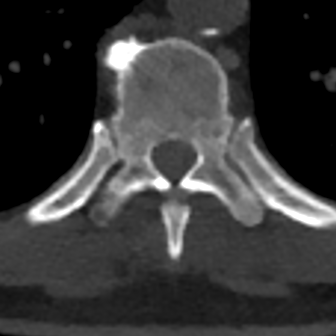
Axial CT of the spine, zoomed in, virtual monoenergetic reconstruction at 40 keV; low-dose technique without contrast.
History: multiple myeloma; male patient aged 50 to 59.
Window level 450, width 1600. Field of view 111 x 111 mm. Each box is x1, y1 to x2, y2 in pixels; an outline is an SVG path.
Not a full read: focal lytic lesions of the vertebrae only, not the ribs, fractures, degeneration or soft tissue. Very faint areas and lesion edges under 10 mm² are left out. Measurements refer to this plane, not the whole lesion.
Thoracic spine.
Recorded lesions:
No focal lytic lesion is marked on this image.